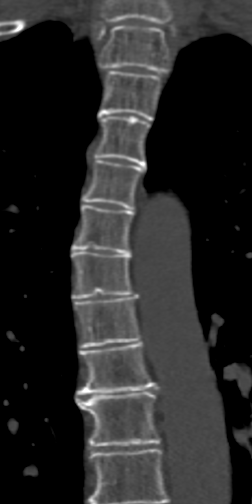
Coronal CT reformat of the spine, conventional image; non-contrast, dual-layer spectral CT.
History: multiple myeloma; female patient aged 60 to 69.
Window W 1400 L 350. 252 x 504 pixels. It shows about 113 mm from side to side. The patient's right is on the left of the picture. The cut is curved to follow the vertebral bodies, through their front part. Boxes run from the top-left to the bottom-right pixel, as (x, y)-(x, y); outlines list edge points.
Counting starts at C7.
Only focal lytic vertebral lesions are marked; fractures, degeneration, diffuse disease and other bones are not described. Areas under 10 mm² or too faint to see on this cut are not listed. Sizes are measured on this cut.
Levels shown: C7 to T10.
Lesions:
- 15 x 5 mm lytic lesion, at (152, 34)-(165, 66).
- 10 x 4 mm lytic lesion, at (122, 80)-(142, 90).
- 6 x 4 mm lytic lesion, at (87, 232)-(98, 242).
- 7 x 3 mm lytic lesion, at (89, 263)-(96, 277).
- 15 x 11 mm lytic lesion, outline (98, 307) (102, 307) (104, 312) (107, 311) (113, 315) (113, 333) (115, 336) (93, 336) (91, 323) (95, 323) (94, 326) (97, 335) (108, 333) (104, 328) (104, 323) (97, 317).
- 19 x 13 mm lytic lesion, outline (116, 355) (122, 355) (122, 363) (126, 366) (131, 376) (135, 378) (134, 382) (130, 382) (126, 379) (117, 383) (113, 383) (108, 379) (105, 381) (97, 380) (95, 371) (100, 371) (101, 375) (104, 376) (106, 374) (106, 369) (111, 370) (114, 367) (108, 357) (110, 356) (113, 358).
- 14 x 8 mm lytic lesion, in 2 parts (size of the first), (104, 413)-(124, 437) and (131, 403)-(143, 436).
- 18 x 8 mm lytic lesion, at (109, 463)-(125, 501).